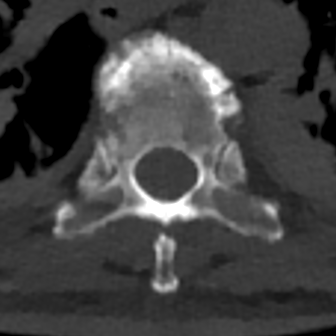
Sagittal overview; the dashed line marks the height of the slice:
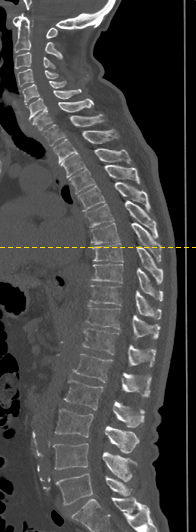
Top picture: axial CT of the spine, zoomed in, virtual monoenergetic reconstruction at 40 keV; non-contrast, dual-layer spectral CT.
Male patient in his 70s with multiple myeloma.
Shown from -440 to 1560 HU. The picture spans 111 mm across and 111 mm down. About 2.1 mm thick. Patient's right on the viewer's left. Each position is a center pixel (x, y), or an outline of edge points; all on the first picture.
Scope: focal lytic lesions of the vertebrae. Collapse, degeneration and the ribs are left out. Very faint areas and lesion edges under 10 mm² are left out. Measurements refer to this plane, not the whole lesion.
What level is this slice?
The slice cuts parts of T7 and T8.
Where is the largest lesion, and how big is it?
- Focal lytic lesion, 6 by 4 mm, at center (111, 122).